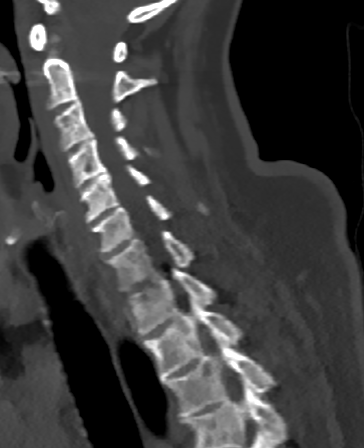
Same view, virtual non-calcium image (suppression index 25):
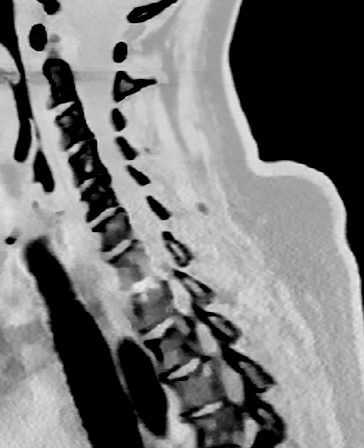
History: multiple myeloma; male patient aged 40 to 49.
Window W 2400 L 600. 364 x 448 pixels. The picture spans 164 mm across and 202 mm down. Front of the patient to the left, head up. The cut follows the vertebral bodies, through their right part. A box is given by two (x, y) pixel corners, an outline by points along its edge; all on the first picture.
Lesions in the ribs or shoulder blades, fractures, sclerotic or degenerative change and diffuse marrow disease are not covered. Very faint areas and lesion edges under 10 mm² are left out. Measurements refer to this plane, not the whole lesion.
Top picture: sagittal CT reformat of the spine, monoenergetic 40 keV image; unenhanced low-dose dual-energy scan.
The image shows C1 to T5.
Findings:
| Finding | Size | Location |
|---|---|---|
| focal osteolytic lesion | 0.6 x 0.4 cm | (203, 364)-(211, 375) |